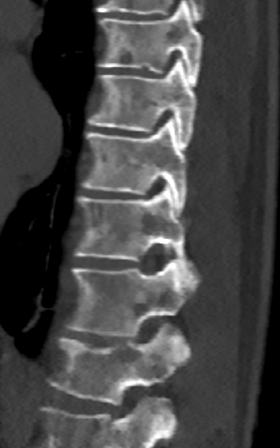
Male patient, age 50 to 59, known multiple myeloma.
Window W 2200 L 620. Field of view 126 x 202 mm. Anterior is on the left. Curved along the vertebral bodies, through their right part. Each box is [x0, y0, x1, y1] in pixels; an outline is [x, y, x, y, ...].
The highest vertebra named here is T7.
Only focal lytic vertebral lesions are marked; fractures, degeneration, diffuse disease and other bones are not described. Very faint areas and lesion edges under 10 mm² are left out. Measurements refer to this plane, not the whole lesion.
Spine CT, sagittal reformat, monoenergetic 40 keV image; unenhanced low-dose dual-energy scan.
Vertebrae in view: T7 to L2.
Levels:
T7: [97, 0, 204, 20]; T8: [99, 0, 200, 84]; T9: [88, 60, 194, 148]; T10: [81, 120, 186, 212]; T11: [74, 188, 192, 270]; T12: [68, 260, 200, 336]; L1: [49, 326, 186, 404]; L2: [39, 397, 172, 447]
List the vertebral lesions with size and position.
5 x 4 mm lytic lesion, at [121, 53, 131, 63].
6 x 4 mm lytic lesion, at [166, 26, 177, 39].
9 x 7 mm lytic lesion, at [140, 214, 155, 233].
8 x 6 mm lytic lesion, at [134, 304, 148, 316].
13 x 8 mm lytic lesion, at [112, 346, 141, 362].
7 x 6 mm lytic lesion, at [86, 420, 100, 434].